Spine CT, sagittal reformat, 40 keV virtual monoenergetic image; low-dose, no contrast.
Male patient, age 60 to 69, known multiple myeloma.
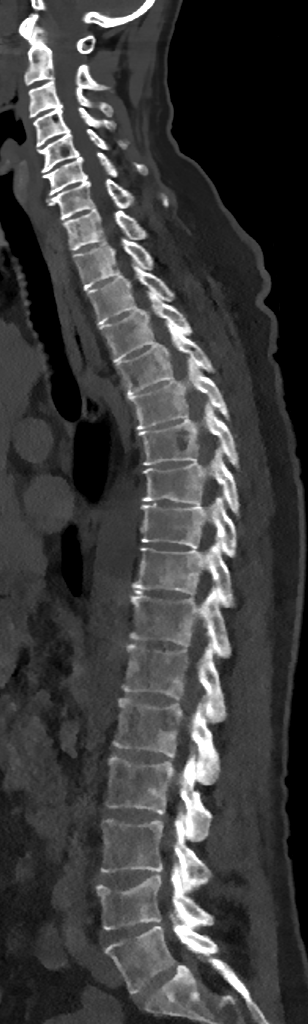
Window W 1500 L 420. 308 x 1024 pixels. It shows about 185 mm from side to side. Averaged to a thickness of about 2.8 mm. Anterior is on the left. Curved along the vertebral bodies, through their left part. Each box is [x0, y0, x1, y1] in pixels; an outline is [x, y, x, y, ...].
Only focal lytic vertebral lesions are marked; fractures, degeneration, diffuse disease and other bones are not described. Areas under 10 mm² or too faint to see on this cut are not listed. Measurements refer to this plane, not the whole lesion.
Levels shown: C1 to L5.
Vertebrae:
C1: [19, 15, 94, 53]; C2: [24, 41, 106, 89]; C3: [29, 79, 113, 117]; C4: [34, 108, 114, 146]; C5: [38, 129, 125, 171]; C6: [43, 153, 147, 195]; C7: [49, 179, 167, 218]; T1: [63, 208, 145, 249]; T2: [73, 240, 152, 288]; T3: [88, 267, 172, 323]; T4: [100, 293, 191, 361]; T5: [117, 324, 213, 394]; T6: [128, 362, 229, 428]; T7: [139, 405, 238, 467]; T8: [144, 450, 238, 514]; T9: [140, 498, 235, 556]; T10: [133, 542, 234, 607]; T11: [131, 590, 230, 657]; T12: [125, 645, 224, 722]; L1: [114, 699, 219, 783]; L2: [106, 755, 210, 840]; L3: [101, 812, 210, 890]; L4: [96, 865, 212, 928]; L5: [106, 925, 216, 993]
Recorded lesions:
| Label | Size on this cut | Position |
|---|---|---|
| focal osteolytic lesion | 6 x 3 mm | [33, 54, 37, 62] |
| focal osteolytic lesion | 5 x 4 mm | [52, 115, 58, 122] |
| focal osteolytic lesion | 8 x 6 mm | [60, 145, 69, 157] |
| focal osteolytic lesion | 13 x 5 mm | [125, 369, 138, 386] |
| focal osteolytic lesion | 12 x 7 mm | [175, 431, 186, 450] |
| focal osteolytic lesion | 10 x 5 mm | [129, 714, 136, 730] |
| focal osteolytic lesion | 8 x 6 mm | seen as 2 separate areas, of which the first was measured, [115, 764, 126, 774] and [133, 773, 142, 780] |